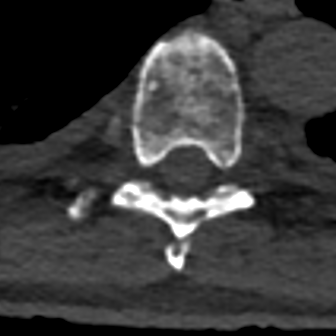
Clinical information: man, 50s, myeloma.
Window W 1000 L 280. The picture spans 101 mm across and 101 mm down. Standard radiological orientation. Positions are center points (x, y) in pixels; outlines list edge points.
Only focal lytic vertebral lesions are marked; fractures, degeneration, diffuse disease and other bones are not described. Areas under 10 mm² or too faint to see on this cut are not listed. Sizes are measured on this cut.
Transverse CT image centered on the spine, conventional reconstruction; low-dose, no contrast.
The slice lies in the thoracic spine.
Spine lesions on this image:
Lytic lesion, 17 mm, outline (160, 78) (163, 78) (173, 91) (174, 96) (170, 105) (179, 116) (176, 124) (165, 134) (158, 134) (143, 126) (143, 108) (158, 86). Lytic lesion, 18 mm, seen as 2 separate areas, of which the first was measured, outline (208, 78) (211, 78) (223, 93) (234, 96) (233, 127) (226, 128) (213, 137) (206, 136) (201, 130) (219, 119) (219, 105) (216, 99) (203, 94) (203, 86) and center (229, 144).
In all, two lytic lesions on this image.